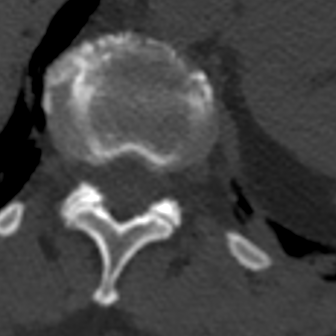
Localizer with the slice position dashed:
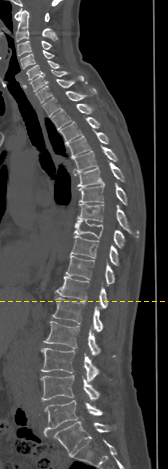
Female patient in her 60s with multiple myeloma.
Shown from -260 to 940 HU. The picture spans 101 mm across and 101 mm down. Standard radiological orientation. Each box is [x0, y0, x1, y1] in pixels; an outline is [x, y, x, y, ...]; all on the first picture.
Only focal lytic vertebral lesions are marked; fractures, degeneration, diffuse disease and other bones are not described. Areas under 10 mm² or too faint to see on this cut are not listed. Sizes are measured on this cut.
First image: spine CT, axial close-up, monoenergetic 80 keV image; unenhanced low-dose dual-energy scan.
The slice cuts parts of T12 and L1.
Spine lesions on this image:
No focal lytic lesion is marked on this image.